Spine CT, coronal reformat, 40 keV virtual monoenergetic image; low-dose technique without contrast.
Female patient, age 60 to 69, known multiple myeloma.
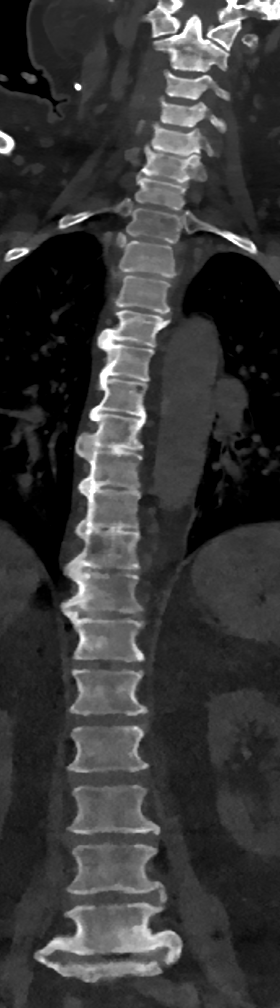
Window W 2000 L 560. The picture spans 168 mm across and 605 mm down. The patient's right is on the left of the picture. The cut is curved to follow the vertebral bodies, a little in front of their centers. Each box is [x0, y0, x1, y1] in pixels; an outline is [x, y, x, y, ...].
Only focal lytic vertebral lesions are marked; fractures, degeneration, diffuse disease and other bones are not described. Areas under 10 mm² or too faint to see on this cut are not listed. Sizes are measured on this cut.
The image shows C1 to L5.
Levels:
C1: [145, 6, 257, 49]; C2: [154, 15, 228, 71]; C3: [164, 71, 229, 99]; C4: [160, 99, 224, 130]; C5: [138, 121, 214, 156]; C6: [126, 145, 206, 182]; C7: [134, 178, 186, 210]; T1: [126, 208, 182, 242]; T2: [120, 242, 175, 276]; T3: [116, 276, 169, 313]; T4: [98, 311, 169, 346]; T5: [99, 343, 153, 379]; T6: [90, 379, 146, 417]; T7: [76, 415, 143, 449]; T8: [77, 448, 141, 487]; T9: [77, 487, 140, 528]; T10: [66, 528, 138, 568]; T11: [61, 568, 141, 612]; T12: [63, 610, 143, 660]; L1: [70, 670, 146, 714]; L2: [68, 726, 147, 772]; L3: [69, 786, 159, 833]; L4: [67, 844, 162, 893]; L5: [46, 894, 177, 953]
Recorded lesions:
- Focal lytic lesion, 7 mm, at [201, 51, 210, 59].
- Focal lytic lesion, 11 mm, at [160, 218, 176, 230].
- Focal lytic lesion, 11 mm, at [89, 536, 103, 553].